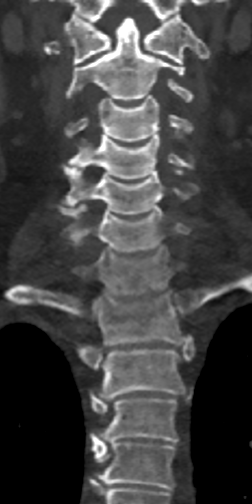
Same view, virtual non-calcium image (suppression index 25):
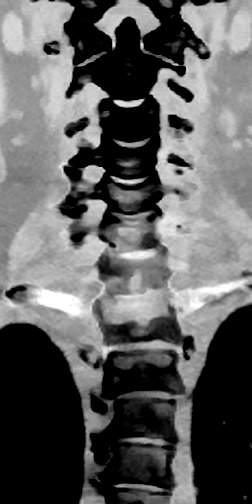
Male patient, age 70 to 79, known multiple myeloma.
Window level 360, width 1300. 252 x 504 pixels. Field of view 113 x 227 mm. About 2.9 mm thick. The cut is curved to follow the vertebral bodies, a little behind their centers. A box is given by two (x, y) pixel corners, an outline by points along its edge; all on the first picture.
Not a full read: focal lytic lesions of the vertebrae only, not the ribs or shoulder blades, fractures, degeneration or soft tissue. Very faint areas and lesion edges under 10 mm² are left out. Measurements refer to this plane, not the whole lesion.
First image: coronal CT reformat of the spine, standard (polyenergetic) image; low-dose technique without contrast.
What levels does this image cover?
Levels shown: C1 to T5.
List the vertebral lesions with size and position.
No lytic lesion was outlined on this cut.